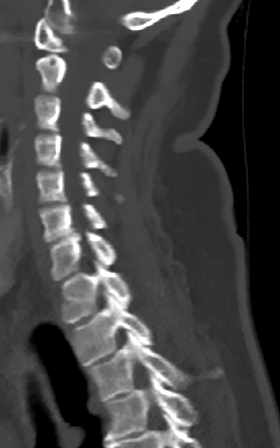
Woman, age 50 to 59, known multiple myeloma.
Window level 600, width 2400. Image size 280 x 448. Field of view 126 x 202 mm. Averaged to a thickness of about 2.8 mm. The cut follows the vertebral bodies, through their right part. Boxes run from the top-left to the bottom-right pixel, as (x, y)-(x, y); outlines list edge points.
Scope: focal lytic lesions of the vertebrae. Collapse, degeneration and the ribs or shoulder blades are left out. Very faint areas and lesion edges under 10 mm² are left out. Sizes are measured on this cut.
Spine CT, sagittal reformat, 40 keV virtual monoenergetic image; unenhanced low-dose dual-energy scan.
The image shows C1 to T5.
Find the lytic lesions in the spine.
Focal osteolytic lesion, 0.6 x 0.4 cm, at (60, 256)-(71, 264).
Summary: one focal osteolytic lesion.